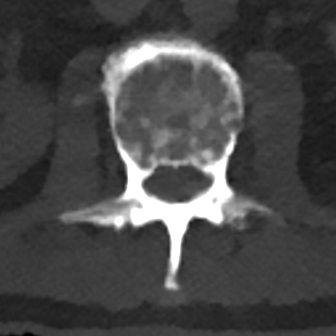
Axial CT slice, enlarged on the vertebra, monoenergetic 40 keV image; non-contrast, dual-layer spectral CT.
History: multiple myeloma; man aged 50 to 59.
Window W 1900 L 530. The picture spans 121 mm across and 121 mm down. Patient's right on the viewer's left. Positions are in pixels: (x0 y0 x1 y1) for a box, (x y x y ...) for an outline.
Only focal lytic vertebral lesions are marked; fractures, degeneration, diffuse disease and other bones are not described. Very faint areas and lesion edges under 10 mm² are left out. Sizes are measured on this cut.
Region: lumbar spine.
Spine lesions on this image:
Focal lytic lesion, 41 x 20 mm, in 3 parts (size of the first), outline (174 60 193 66 190 85 187 88 176 85 172 76 163 78 156 85 155 101 164 106 164 111 138 116 140 126 151 136 153 148 146 155 143 165 141 143 134 141 130 145 126 142 123 145 116 124 125 119 123 111 131 107 131 92 135 88 131 77 138 75 146 65 153 70 164 71), outline (211 116 219 116 223 125 234 119 238 122 228 135 230 140 223 145 225 150 218 157 210 146 202 149 198 147 200 132 206 130 208 139 215 137 215 132 211 128 207 128) and outline (205 66 219 76 220 82 224 84 226 89 224 99 216 106 213 104 212 92 209 89 202 90 199 84 199 75). Focal lytic lesion, 8 x 6 mm, at (168 113 188 128). Focal lytic lesion, 8 x 6 mm, at (168 142 188 157).
Summary: three focal lytic lesions. The largest measures 41 x 20 mm.